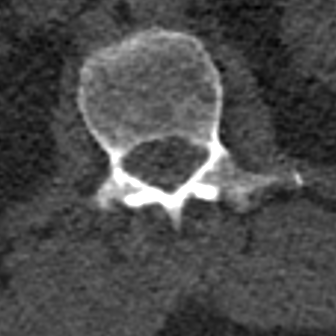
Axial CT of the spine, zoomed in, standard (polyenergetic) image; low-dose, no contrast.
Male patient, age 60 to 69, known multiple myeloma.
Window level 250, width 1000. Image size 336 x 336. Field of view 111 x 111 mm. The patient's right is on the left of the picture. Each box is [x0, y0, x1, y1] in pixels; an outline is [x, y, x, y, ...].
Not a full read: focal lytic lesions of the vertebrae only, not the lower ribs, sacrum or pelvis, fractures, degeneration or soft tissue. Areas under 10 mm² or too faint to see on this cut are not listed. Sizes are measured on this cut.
The slice lies in the lumbar spine.
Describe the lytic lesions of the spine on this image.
Osteolytic lesion, 14 mm, outline [191, 68, 197, 69, 198, 81, 209, 86, 212, 92, 212, 102, 202, 102, 199, 94, 191, 90, 193, 85, 184, 78, 184, 72].
In all, one osteolytic lesion on this image.